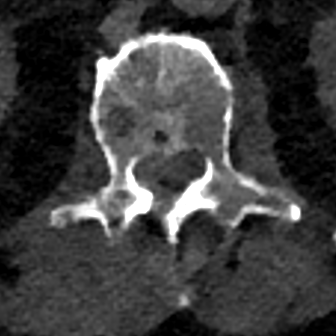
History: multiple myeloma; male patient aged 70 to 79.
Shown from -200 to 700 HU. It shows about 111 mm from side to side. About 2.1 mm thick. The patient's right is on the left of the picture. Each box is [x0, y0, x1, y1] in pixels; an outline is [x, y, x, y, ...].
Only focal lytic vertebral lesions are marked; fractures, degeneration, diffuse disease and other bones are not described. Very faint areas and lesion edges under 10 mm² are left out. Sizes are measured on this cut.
Axial CT of the spine, zoomed in, 40 keV virtual monoenergetic image; low-dose technique without contrast.
The slice lies in the lumbar spine.
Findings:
12 x 10 mm lytic lesion, at [99, 107, 133, 136].
18 x 12 mm lytic lesion, at [185, 113, 222, 164].